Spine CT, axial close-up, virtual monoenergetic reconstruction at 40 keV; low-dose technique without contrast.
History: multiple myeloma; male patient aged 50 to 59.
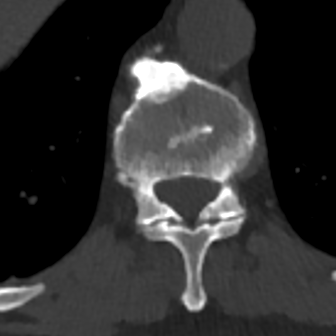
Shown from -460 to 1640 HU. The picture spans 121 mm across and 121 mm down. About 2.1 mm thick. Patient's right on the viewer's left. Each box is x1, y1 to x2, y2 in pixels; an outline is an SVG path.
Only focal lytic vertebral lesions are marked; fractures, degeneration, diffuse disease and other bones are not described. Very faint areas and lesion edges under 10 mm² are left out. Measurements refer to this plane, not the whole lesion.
Thoracic spine.
The vertebra's cross-section is at x1=114 y1=55 x2=255 y2=225.
Recorded lesions:
No lytic lesion is recorded on this cut.